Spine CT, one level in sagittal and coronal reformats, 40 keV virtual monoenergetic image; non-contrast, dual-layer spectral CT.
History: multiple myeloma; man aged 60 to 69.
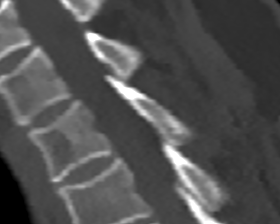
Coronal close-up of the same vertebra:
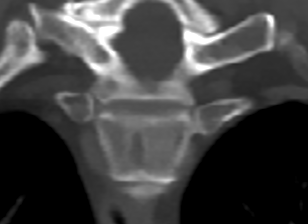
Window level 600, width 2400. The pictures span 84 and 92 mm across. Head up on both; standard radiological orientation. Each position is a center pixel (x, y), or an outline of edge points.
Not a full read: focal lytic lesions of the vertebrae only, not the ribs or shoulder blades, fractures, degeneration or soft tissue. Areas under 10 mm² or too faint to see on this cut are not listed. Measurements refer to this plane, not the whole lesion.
The pictures show the cervical and thoracic spine.
The pictures are centered on T2. Neighbors in view: C7, T1, T3 and T4.
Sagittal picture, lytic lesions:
9 x 6 mm lytic lesion, at center (63, 150).
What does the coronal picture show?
Lytic lesion, 9 x 5 mm, at center (136, 149).
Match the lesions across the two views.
Sagittal center (63, 150) matches coronal center (136, 149); AP 6 mm, transverse 5 mm, craniocaudal 9 mm.